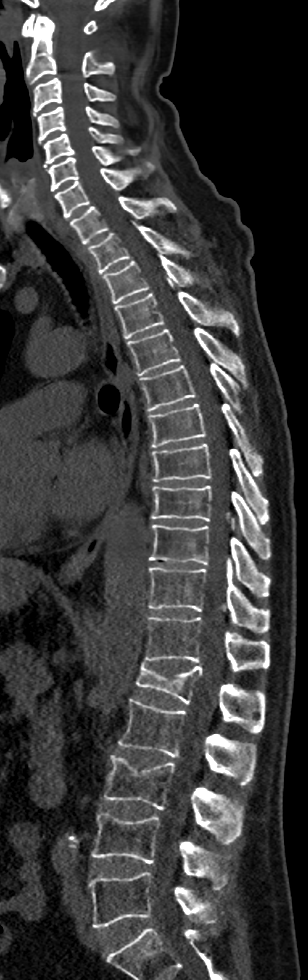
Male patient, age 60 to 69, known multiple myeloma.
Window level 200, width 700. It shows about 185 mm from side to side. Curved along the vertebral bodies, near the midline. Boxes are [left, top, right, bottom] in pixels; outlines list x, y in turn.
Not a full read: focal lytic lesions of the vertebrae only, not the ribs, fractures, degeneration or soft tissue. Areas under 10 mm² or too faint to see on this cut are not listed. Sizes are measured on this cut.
Sagittal CT reformat of the spine, conventional image; low-dose, no contrast.
The image shows C1 to L5.
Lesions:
- Osteolytic lesion, 6 x 3 mm, at [101, 255, 105, 263].
- Osteolytic lesion, 10 x 6 mm, at [149, 306, 158, 321].
- Osteolytic lesion, 9 x 5 mm, at [150, 390, 159, 403].
- Osteolytic lesion, 10 x 5 mm, at [181, 379, 189, 394].
- Osteolytic lesion, 10 x 5 mm, at [201, 497, 209, 512].
- Osteolytic lesion, 15 x 9 mm, at [157, 529, 171, 553].
- Osteolytic lesion, 13 x 7 mm, at [180, 677, 193, 698].
- Osteolytic lesion, 5 x 3 mm, at [254, 712, 259, 719].
- Osteolytic lesion, 12 x 7 mm, at [123, 782, 141, 795].
- Osteolytic lesion, 9 x 5 mm, at [142, 843, 150, 856].
- Osteolytic lesion, 11 x 8 mm, at [133, 890, 146, 904].